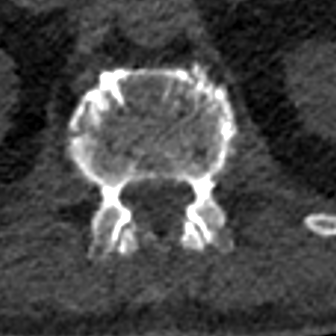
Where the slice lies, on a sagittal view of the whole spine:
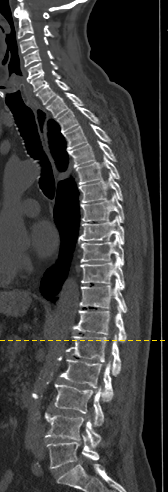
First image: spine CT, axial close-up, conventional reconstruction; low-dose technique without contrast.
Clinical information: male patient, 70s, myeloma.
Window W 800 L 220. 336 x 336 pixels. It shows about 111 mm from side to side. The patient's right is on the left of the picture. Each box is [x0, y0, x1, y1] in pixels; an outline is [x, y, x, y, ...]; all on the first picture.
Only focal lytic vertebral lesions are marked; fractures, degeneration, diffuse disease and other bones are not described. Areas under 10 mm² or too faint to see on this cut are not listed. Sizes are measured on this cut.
Levels in the slice: T12 and L1.
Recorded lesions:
| Label | Size on this cut | Position |
|---|---|---|
| lytic lesion | 4 x 3 mm | [195, 149, 206, 157] |